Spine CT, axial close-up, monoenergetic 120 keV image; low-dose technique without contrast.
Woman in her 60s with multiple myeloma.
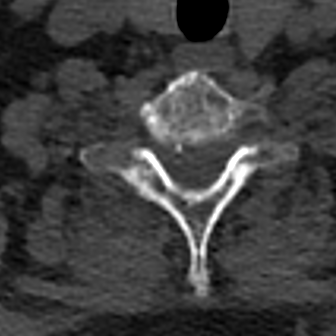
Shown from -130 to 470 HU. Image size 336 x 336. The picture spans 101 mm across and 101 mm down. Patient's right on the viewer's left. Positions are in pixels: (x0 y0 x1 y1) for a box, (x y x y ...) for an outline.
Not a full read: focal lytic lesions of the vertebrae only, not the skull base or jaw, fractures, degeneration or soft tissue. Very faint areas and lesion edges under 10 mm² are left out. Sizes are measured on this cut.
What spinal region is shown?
Region: cervical spine.
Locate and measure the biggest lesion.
Osteolytic lesion, 0.7 x 0.4 cm, at (207 91 228 109).
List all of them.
Osteolytic lesion, 0.4 x 0.3 cm, at (160 101 171 115).
Osteolytic lesion, 0.7 x 0.4 cm, at (207 91 228 109).